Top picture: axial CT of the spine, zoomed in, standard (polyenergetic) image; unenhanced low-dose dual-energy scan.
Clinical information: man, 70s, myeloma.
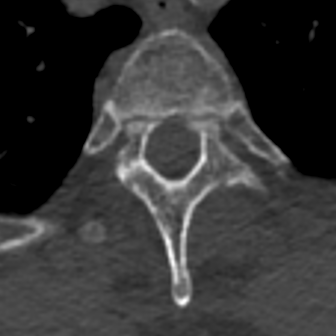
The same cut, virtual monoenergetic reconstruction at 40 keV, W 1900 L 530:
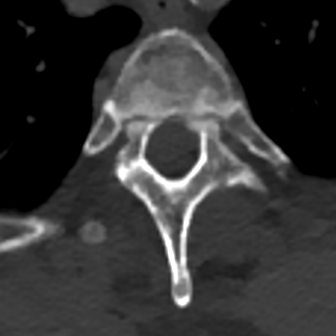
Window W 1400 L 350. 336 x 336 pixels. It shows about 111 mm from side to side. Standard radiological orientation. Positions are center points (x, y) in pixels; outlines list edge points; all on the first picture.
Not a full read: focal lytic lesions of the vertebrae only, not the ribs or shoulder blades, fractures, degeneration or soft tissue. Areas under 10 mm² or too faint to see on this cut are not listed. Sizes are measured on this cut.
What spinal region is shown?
Region: thoracic spine.
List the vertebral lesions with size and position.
0.9 x 0.4 cm focal osteolytic lesion, at center (154, 54).